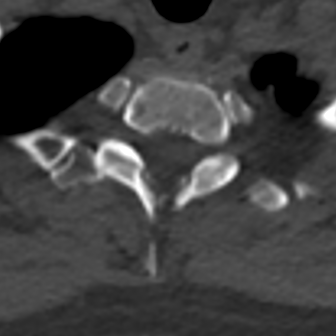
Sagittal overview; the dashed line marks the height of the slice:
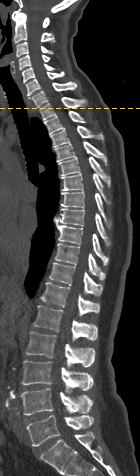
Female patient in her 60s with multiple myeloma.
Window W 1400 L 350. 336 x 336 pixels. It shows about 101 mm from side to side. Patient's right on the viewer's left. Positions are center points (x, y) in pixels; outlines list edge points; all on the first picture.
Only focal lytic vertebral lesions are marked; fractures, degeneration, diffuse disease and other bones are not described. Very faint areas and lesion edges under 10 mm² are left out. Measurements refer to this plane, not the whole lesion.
First image: axial CT slice, enlarged on the vertebra, conventional image; low-dose, no contrast.
Levels in the slice: T1 and T2.
Findings:
No focal lytic lesion is marked on this image.